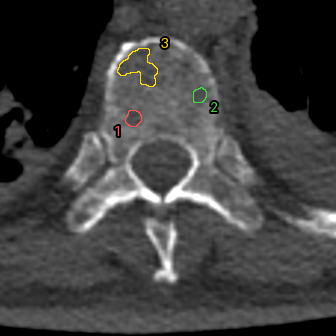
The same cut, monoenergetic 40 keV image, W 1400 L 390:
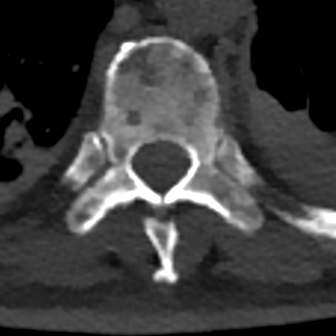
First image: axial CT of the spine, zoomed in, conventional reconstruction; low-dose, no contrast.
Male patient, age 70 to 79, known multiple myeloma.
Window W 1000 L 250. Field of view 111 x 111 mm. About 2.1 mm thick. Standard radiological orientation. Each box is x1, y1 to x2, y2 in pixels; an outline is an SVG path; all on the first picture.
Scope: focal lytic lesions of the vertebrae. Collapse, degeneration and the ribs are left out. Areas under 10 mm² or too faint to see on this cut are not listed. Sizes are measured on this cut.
Thoracic spine.
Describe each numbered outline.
1. Focal osteolytic lesion, 5 mm, at x1=126 y1=111 x2=140 y2=125.
2. Focal osteolytic lesion, 5 mm, at x1=194 y1=88 x2=205 y2=101.
3. 13 mm focal osteolytic lesion, outline M139 49L148 50L146 62L156 69L152 85L141 82L139 70L124 74L118 71L120 65Z.